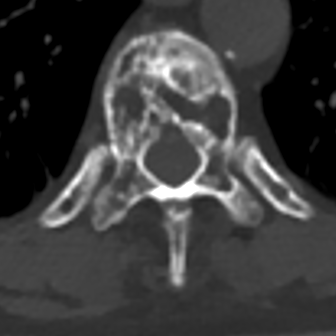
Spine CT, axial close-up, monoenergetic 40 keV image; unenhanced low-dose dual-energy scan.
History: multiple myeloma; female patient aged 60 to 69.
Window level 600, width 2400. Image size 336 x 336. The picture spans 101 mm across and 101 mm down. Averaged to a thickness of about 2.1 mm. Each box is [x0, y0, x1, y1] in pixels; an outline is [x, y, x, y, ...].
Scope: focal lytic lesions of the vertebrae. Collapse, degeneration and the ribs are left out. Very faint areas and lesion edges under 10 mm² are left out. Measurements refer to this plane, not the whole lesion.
Region: thoracic spine.
The slice cuts parts of T10 and T11.
Spine lesions on this image:
2.5 x 1.2 cm osteolytic lesion, seen as 3 separate areas, of which the first was measured, outline [161, 84, 195, 104, 203, 103, 207, 97, 222, 97, 227, 102, 230, 112, 226, 135, 219, 138, 204, 123, 196, 119, 184, 119, 157, 92], [114, 79, 145, 124] and [120, 46, 144, 72]. 1.0 x 0.5 cm osteolytic lesion, outline [130, 162, 136, 165, 134, 180, 125, 190, 118, 190, 114, 186, 114, 180, 123, 177]. Osteolytic lesion, 1.0 x 0.5 cm, outline [215, 157, 220, 160, 220, 171, 230, 183, 227, 189, 220, 187, 221, 179, 208, 171, 208, 165].
Summary: three osteolytic lesions. The largest measures 2.5 x 1.2 cm.